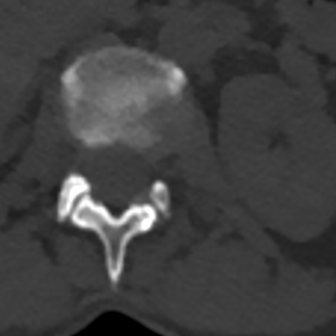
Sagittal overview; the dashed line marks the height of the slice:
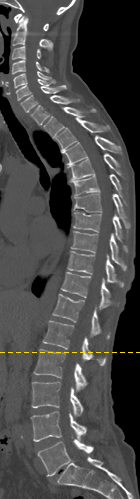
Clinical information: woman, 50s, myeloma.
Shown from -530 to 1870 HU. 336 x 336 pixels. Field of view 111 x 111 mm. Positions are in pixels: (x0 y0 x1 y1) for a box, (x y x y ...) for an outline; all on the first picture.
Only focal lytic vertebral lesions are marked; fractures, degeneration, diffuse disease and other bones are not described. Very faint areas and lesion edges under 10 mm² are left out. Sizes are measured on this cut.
Top picture: spine CT, axial close-up, 40 keV virtual monoenergetic image; low-dose technique without contrast.
Levels in the slice: L1 and L2.
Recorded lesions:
No lytic lesion was outlined on this cut.